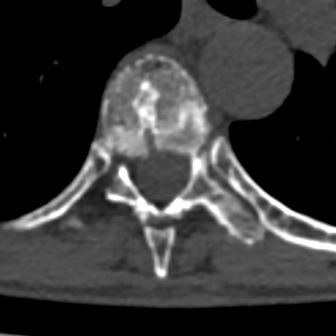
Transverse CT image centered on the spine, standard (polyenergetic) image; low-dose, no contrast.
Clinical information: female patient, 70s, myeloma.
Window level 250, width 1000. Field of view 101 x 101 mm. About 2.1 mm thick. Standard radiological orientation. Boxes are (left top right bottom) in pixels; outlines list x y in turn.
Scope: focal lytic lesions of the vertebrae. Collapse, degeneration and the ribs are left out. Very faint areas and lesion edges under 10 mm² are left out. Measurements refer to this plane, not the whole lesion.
Region: thoracic spine.
The slice cuts parts of T6 and T7.
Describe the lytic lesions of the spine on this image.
Lytic lesion, 6 x 4 mm, at (143 59 161 72).
Summary: one lytic lesion.